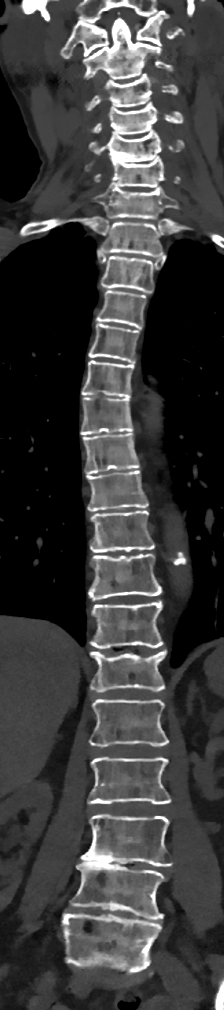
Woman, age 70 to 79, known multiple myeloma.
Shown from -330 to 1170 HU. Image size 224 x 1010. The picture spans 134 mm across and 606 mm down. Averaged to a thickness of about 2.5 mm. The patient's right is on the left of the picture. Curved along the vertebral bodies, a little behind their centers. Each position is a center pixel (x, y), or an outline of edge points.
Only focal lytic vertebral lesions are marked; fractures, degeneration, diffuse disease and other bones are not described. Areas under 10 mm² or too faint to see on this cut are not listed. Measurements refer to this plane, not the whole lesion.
Coronal CT reformat of the spine, 40 keV virtual monoenergetic image; non-contrast, dual-layer spectral CT.
Vertebrae in view: C1 to L5.
Findings:
| Label | Size on this cut | Position |
|---|---|---|
| focal osteolytic lesion | 9 by 5 mm | center (139, 87) |
| focal osteolytic lesion | 8 by 6 mm | center (147, 144) |
| focal osteolytic lesion | 6 by 3 mm | center (146, 281) |
| focal osteolytic lesion | 15 by 5 mm | center (100, 340) |
| focal osteolytic lesion | 8 by 4 mm | center (98, 385) |
| focal osteolytic lesion | 12 by 3 mm | center (122, 380) |
| focal osteolytic lesion | 8 by 4 mm | center (97, 405) |
| focal osteolytic lesion | 6 by 2 mm | in 2 parts (size of the first), center (97, 461) and center (104, 461) |
| focal osteolytic lesion | 6 by 3 mm | center (130, 526) |
| focal osteolytic lesion | 10 by 6 mm | center (136, 567) |
| focal osteolytic lesion | 6 by 4 mm | center (130, 615) |
| focal osteolytic lesion | 5 by 4 mm | center (95, 739) |
| focal osteolytic lesion | 5 by 4 mm | center (135, 791) |
| focal osteolytic lesion | 8 by 6 mm | center (99, 824) |
| focal osteolytic lesion | 6 by 4 mm | center (167, 858) |
| focal osteolytic lesion | 8 by 6 mm | center (101, 878) |
| focal osteolytic lesion | 8 by 5 mm | center (88, 926) |